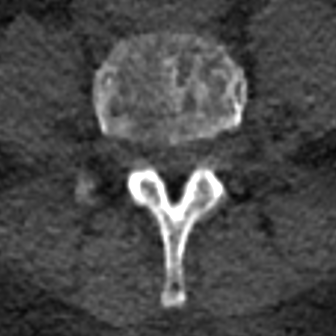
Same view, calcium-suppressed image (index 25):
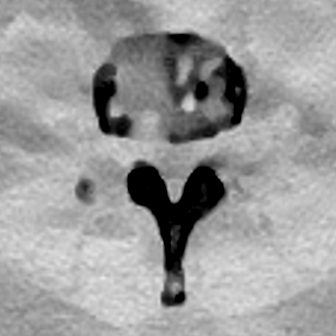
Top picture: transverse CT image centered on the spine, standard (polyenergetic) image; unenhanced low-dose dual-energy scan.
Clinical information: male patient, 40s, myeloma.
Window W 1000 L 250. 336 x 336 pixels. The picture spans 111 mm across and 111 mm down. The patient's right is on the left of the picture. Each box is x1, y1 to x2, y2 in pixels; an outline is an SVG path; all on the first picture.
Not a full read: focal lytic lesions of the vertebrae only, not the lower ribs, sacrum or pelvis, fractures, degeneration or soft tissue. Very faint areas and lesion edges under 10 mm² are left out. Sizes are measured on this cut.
Lumbar spine.
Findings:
7 by 5 mm osteolytic lesion, at x1=111 y1=99 x2=127 y2=116. Osteolytic lesion, 8 by 6 mm, at x1=140 y1=111 x2=160 y2=131. Osteolytic lesion, 9 by 4 mm, seen as 2 separate areas, of which the first was measured, x1=179 y1=58 x2=192 y2=83 and x1=185 y1=96 x2=195 y2=110. Osteolytic lesion, 8 by 4 mm, at x1=202 y1=59 x2=219 y2=77.
Summary: four osteolytic lesions.